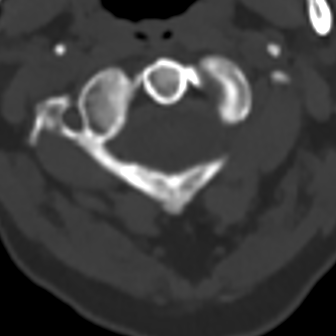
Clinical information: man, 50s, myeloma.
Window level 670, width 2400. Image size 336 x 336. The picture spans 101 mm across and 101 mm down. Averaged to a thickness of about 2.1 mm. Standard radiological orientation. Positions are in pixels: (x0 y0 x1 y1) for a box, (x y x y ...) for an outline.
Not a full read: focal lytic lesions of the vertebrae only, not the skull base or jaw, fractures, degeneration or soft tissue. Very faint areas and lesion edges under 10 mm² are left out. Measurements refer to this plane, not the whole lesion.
Transverse CT image centered on the spine, virtual monoenergetic reconstruction at 40 keV; low-dose, no contrast.
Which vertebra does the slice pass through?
Levels in the slice: C1 and C2.
The vertebra's cross-section is at (30 55 286 213).
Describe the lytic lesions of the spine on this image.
No lytic lesion is recorded on this cut.